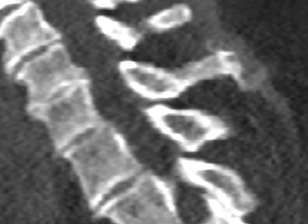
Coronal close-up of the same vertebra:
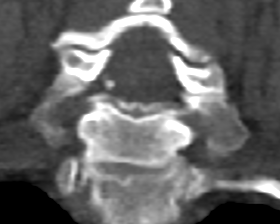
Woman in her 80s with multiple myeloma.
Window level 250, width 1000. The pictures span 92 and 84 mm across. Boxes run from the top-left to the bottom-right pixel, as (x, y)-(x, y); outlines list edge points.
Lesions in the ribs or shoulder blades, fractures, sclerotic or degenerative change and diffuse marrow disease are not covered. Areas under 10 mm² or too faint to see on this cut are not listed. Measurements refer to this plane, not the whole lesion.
Sagittal and coronal CT close-ups of one vertebra, standard (polyenergetic) image; non-contrast, dual-layer spectral CT.
The pictures show the cervical and thoracic spine.
The pictures are centered on C7. Neighbors in view: C4, C5, C6, T1, T2 and T3.
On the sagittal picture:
No lytic lesion is recorded on this cut.
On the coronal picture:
No lytic lesion is recorded on this cut.